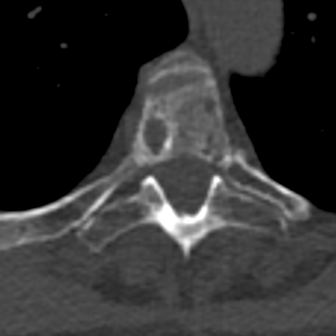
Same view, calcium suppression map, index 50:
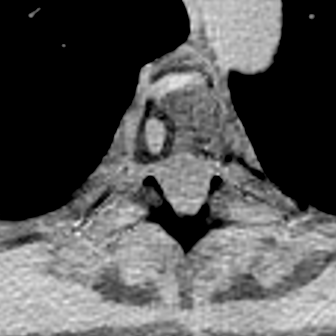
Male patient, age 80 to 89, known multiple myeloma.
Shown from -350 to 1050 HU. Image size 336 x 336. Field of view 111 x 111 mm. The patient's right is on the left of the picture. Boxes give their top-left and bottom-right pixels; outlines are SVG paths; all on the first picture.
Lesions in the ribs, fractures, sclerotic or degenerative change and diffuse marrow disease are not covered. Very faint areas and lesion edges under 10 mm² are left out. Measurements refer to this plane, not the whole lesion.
Top picture: spine CT, axial close-up, conventional reconstruction; low-dose, no contrast.
Region: thoracic spine.
Levels in the slice: T3, T4 and T5.
Recorded lesions:
[{"label": "lytic lesion", "size": "10 x 6 mm", "location": "x1=146 y1=120 x2=165 y2=151", "density": "mean about 30 HU"},
{"label": "lytic lesion", "size": "7 x 6 mm", "location": "x1=203 y1=135 x2=221 y2=154"},
{"label": "lytic lesion", "size": "4 x 3 mm", "location": "x1=205 y1=99 x2=213 y2=112"}]